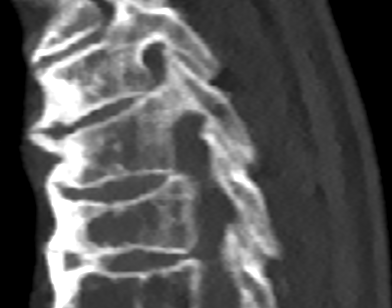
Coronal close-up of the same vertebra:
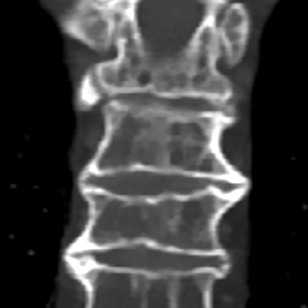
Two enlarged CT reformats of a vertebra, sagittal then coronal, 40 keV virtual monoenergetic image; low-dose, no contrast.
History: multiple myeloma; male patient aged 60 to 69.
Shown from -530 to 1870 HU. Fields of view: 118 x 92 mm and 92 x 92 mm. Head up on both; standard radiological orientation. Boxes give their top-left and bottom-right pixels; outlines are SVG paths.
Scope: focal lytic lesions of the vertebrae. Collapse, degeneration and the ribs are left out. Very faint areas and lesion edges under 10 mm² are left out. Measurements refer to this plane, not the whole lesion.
Region: thoracic spine.
The pictures are centered on T6. Neighbors in view: T4, T5, T7 and T8.
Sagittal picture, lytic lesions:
[{"label": "osteolytic lesion", "size": "13 mm", "location": "x1=116 y1=118 x2=138 y2=160"},
{"label": "osteolytic lesion", "size": "22 mm", "location": "x1=88 y1=202 x2=158 y2=245"},
{"label": "osteolytic lesion", "size": "partly visible", "location": "outline M177 272L187 273V307H143L141 300L132 307H81V281L88 276L108 278L113 282L134 278L140 288L153 276L169 278Z"}]
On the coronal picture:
[{"label": "osteolytic lesion", "size": "4 mm", "location": "x1=138 y1=73 x2=149 y2=84"},
{"label": "osteolytic lesion", "size": "14 mm", "location": "outline M129 114L145 126L131 137L130 147L126 154L119 158L110 151L115 140L121 135V121Z"},
{"label": "osteolytic lesion", "size": "10 mm", "location": "outline M175 143L182 152L192 155L194 168L187 166L184 161H170Z"},
{"label": "osteolytic lesion", "size": "17 mm", "location": "seen as 2 separate areas, of which the first was measured, x1=92 y1=201 x2=149 y2=241 and x1=180 y1=201 x2=204 y2=246"},
{"label": "osteolytic lesion", "size": "partly visible", "location": "seen as 3 separate areas, x1=92 y1=273 x2=140 y2=307, x1=180 y1=277 x2=202 y2=307 and x1=146 y1=283 x2=169 y2=307"}]
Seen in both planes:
Sagittal x1=116 y1=118 x2=138 y2=160 matches coronal x1=110 y1=114 x2=145 y2=158; AP 7 mm, transverse 11 mm, craniocaudal 13 mm.